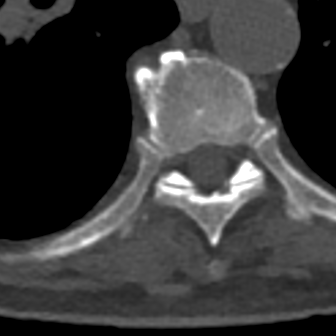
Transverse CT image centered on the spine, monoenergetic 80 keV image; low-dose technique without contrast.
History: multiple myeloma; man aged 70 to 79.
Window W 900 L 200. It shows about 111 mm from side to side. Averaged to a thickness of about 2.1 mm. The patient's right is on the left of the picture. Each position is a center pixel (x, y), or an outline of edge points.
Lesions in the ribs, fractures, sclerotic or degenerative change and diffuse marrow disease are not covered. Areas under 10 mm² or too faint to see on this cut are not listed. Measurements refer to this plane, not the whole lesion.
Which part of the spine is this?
Thoracic spine.
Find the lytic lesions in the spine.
No lytic lesion is recorded on this cut.